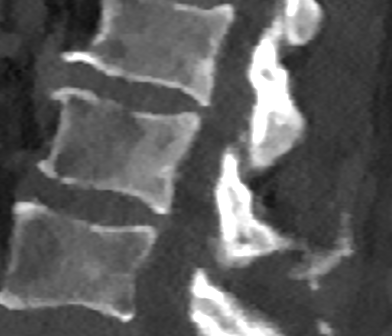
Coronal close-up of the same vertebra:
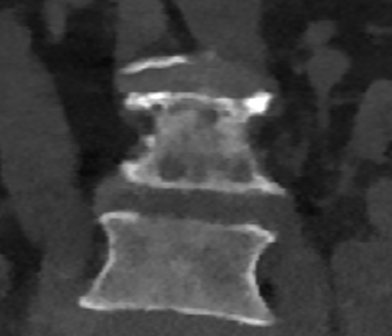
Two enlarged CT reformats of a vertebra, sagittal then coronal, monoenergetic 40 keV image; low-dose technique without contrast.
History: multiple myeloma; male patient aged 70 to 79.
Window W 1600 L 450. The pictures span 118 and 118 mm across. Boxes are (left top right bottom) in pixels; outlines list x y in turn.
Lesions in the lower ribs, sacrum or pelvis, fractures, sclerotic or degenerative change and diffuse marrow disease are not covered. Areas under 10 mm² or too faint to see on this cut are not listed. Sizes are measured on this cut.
Thoracic and lumbar spine.
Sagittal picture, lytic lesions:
6 x 4 mm osteolytic lesion, at (56 160 74 173).
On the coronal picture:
Osteolytic lesion, 6 x 4 mm, at (160 164 181 177). 6 x 5 mm osteolytic lesion, at (233 164 248 181).
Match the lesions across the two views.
The lesion at (56 160 74 173) (sagittal) is the one at (160 164 181 177) (coronal): 6 mm front to back, 6 mm side to side, 4 mm tall.